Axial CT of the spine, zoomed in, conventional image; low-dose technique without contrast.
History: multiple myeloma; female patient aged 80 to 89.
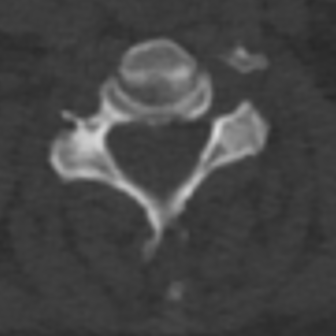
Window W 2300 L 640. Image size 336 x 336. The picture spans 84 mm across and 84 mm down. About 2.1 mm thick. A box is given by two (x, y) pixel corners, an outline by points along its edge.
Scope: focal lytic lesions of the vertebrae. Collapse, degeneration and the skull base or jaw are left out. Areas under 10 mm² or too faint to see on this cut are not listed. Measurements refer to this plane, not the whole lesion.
The slice lies in the cervical spine.
The vertebra's cross-section is at (48, 73)-(266, 254).
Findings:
No focal lytic lesion is marked on this image.